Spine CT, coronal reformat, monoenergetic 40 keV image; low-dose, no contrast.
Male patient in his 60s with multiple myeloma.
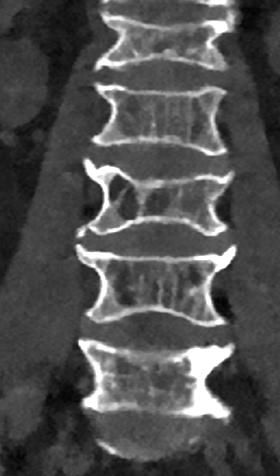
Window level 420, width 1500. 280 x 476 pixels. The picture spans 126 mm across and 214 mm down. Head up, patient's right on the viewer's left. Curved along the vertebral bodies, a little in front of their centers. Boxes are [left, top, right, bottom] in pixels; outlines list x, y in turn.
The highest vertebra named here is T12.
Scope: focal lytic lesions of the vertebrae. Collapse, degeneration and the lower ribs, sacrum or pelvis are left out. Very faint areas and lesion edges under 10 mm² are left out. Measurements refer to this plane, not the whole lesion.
Vertebrae in view: T12 to L5.
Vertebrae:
T12: [103, 0, 232, 5]; L1: [96, 14, 232, 69]; L2: [92, 84, 225, 154]; L3: [79, 160, 232, 234]; L4: [76, 244, 236, 326]; L5: [79, 339, 232, 417]
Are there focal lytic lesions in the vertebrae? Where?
Osteolytic lesion, 7 x 4 mm, at [153, 42, 167, 52]. 17 x 8 mm osteolytic lesion, outline [199, 27, 207, 29, 208, 35, 201, 44, 196, 44, 194, 42, 188, 44, 184, 48, 184, 54, 181, 55, 181, 46, 184, 44, 182, 37, 192, 36]. Osteolytic lesion, 8 x 6 mm, at [126, 97, 138, 114]. Osteolytic lesion, 18 x 7 mm, outline [195, 99, 197, 100, 200, 113, 205, 115, 206, 119, 202, 125, 203, 130, 195, 139, 192, 139, 192, 126, 198, 117, 192, 105]. Osteolytic lesion, 28 x 18 mm, seen as 2 separate areas, of which the first was measured, outline [116, 176, 128, 182, 127, 189, 133, 188, 138, 204, 143, 204, 155, 190, 164, 188, 169, 193, 169, 202, 164, 211, 161, 214, 144, 214, 140, 210, 132, 219, 124, 219, 118, 212, 118, 208, 126, 190, 122, 189, 114, 200, 109, 200, 109, 184] and [181, 180, 208, 226]. Osteolytic lesion, 22 x 11 mm, seen as 6 separate areas, of which the first was measured, [107, 260, 135, 305], outline [190, 264, 197, 269, 201, 279, 197, 284, 187, 280, 182, 288, 182, 298, 176, 300, 179, 274, 182, 273, 182, 276, 186, 277, 189, 272], [144, 277, 158, 301], [162, 283, 171, 304], [135, 263, 147, 276] and [183, 301, 194, 313]. Osteolytic lesion, 12 x 10 mm, seen as 2 separate areas, of which the first was measured, [150, 365, 177, 388] and [118, 359, 131, 373].
Summary: seven osteolytic lesions. The largest measures 28 x 18 mm.